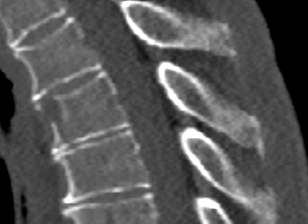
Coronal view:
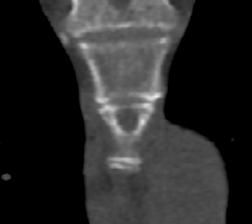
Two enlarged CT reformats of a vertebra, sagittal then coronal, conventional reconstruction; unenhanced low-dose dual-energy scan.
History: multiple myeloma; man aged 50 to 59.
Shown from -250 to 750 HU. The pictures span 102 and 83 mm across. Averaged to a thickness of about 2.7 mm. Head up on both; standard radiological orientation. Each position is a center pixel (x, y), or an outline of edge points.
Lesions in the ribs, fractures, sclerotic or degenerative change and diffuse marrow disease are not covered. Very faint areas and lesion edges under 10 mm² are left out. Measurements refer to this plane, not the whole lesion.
The pictures show the thoracic spine.
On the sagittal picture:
10 mm focal lytic lesion, at center (51, 108).
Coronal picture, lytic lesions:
Focal lytic lesion, 9 mm, at center (126, 116).
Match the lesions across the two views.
The lesion at center (51, 108) (sagittal) is the one at center (126, 116) (coronal): 7 mm front to back, 6 mm side to side, 9 mm tall.